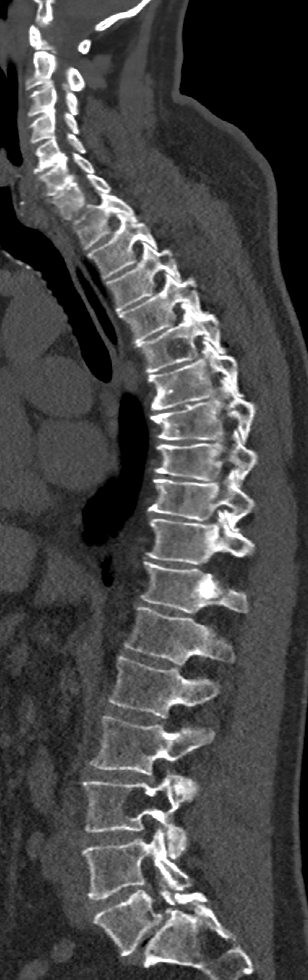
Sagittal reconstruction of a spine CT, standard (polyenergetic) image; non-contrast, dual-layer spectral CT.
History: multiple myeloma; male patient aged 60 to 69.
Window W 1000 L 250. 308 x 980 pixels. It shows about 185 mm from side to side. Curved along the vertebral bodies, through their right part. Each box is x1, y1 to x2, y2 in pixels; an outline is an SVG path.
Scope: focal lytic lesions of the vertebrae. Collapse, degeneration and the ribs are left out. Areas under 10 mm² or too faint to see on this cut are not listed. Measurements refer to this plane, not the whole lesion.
Vertebrae in view: C1 to L5.
Findings:
1.3 x 0.8 cm osteolytic lesion, at x1=138 y1=313 x2=156 y2=325. 1.1 x 0.5 cm osteolytic lesion, at x1=153 y1=345 x2=164 y2=360. Osteolytic lesion, 1.4 x 1.1 cm, at x1=167 y1=339 x2=189 y2=357. Osteolytic lesion, 1.2 x 0.6 cm, at x1=175 y1=486 x2=185 y2=504. Osteolytic lesion, 0.5 x 0.3 cm, at x1=142 y1=685 x2=149 y2=690. Osteolytic lesion, 2.8 x 1.7 cm, outline M134 789H142L144 795L147 797H154L159 792L163 793L169 804V808L164 810L159 809L156 806H148L143 808L134 817L126 815V798L132 794L131 791Z.
Summary: six osteolytic lesions. Largest: 2.8 x 1.7 cm.